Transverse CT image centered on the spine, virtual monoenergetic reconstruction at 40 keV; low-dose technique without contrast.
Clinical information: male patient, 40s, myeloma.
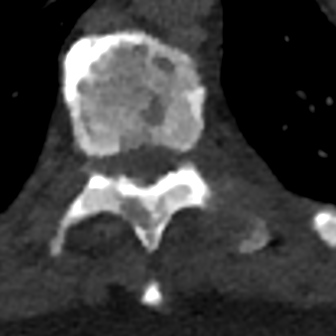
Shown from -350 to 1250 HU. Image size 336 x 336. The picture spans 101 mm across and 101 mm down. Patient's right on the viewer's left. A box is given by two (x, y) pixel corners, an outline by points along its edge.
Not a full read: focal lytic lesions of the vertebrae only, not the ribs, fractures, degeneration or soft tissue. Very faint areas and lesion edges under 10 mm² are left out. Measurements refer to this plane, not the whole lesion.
The slice lies in the thoracic spine.
The slice passes through T10.
T10 lies at (54, 32)-(265, 250).
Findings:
[{"label": "lytic lesion", "size": "10 by 7 mm", "location": "(142, 94)-(164, 125)"},
{"label": "lytic lesion", "size": "7 by 4 mm", "location": "(153, 58)-(174, 73)"}]